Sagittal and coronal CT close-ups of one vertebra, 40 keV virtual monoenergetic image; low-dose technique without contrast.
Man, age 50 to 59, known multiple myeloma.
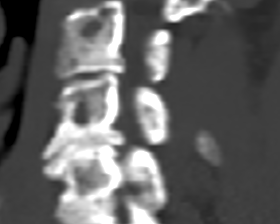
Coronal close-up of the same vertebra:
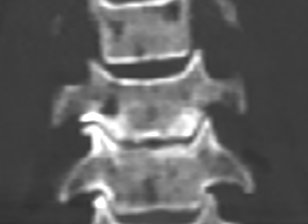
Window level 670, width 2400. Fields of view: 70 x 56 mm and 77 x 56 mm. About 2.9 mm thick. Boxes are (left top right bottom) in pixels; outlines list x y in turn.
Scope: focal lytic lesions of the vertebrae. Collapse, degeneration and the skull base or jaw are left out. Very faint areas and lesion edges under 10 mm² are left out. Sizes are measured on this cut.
Region: cervical spine.
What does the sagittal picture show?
Osteolytic lesion, 5 x 3 mm, at (82 20 101 36).
Osteolytic lesion, 6 x 3 mm, at (74 102 85 125).
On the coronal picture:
Osteolytic lesion, 7 x 5 mm, at (96 93 118 116).
Osteolytic lesion, 6 x 4 mm, at (143 180 157 202).
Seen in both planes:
Sagittal (74 102 85 125) matches coronal (96 93 118 116); AP 3 mm, transverse 6 mm, craniocaudal 6 mm.